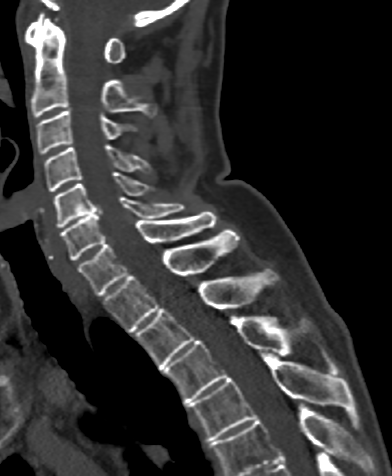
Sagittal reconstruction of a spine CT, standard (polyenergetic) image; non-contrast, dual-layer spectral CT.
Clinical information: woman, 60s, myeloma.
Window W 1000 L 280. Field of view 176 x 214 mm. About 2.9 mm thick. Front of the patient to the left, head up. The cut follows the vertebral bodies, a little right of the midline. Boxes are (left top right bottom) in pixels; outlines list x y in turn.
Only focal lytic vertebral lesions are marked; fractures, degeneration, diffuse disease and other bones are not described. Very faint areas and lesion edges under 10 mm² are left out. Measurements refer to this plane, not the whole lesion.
Vertebrae in view: C1 to T6.
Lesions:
Lytic lesion, 0.9 x 0.5 cm, at (41 71 52 90).
Lytic lesion, 0.6 x 0.3 cm, seen as 2 separate areas, of which the first was measured, (169 324 180 330) and (146 329 158 337).
Lytic lesion, 1.6 x 0.6 cm, outline (246 327 255 328 259 334 264 334 267 340 277 341 277 343 274 345 254 343 249 340 244 332).
Lytic lesion, 1.4 x 0.4 cm, at (201 404 217 430).
Lytic lesion, 1.3 x 0.5 cm, at (233 455 259 472).